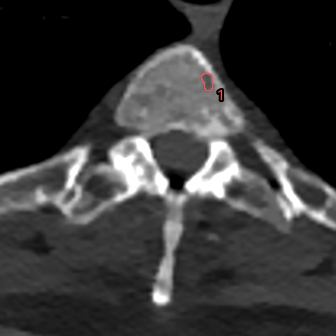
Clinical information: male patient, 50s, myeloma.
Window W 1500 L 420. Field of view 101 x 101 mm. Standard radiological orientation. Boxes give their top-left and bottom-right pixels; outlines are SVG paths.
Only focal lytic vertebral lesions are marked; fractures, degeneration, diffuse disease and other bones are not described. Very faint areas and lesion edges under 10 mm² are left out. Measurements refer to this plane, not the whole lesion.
Spine CT, axial close-up, 40 keV virtual monoenergetic image; non-contrast, dual-layer spectral CT.
Region: thoracic spine.
Levels in the slice: T3 and T4.
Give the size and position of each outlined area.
1. 5 mm focal osteolytic lesion, at x1=202 y1=74 x2=211 y2=89.